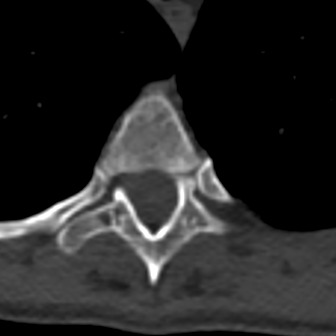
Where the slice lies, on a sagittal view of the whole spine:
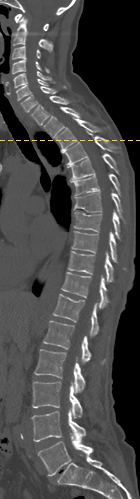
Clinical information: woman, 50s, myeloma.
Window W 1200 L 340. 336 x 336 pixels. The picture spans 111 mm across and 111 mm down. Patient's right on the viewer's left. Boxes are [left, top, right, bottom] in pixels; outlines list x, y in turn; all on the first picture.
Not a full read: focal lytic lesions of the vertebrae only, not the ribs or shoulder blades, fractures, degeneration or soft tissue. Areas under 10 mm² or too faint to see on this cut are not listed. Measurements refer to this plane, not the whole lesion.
First image: spine CT, axial close-up, standard (polyenergetic) image; low-dose, no contrast.
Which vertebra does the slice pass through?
Levels in the slice: T3 and T4.
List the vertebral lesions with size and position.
No lytic lesion is recorded on this cut.